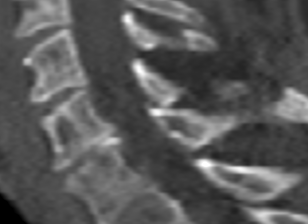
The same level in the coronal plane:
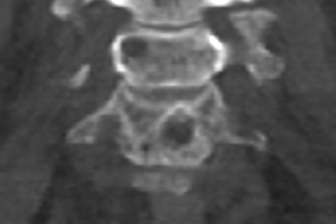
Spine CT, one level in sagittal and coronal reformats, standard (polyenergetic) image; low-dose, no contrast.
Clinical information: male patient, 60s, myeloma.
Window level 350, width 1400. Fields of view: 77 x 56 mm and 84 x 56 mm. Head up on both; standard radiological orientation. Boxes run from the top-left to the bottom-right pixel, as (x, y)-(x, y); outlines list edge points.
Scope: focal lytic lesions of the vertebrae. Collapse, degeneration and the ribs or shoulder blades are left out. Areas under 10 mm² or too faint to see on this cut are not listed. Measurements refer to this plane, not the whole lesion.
Region: cervical and thoracic spine.
The pictures are centered on C6. Also in view: C4, C5, C7, T1 and T2.
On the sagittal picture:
Focal osteolytic lesion, 7 x 4 mm, at (59, 116)-(76, 144).
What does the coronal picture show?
7 x 5 mm focal osteolytic lesion, at (121, 38)-(147, 61). Focal osteolytic lesion, 10 x 7 mm, at (160, 115)-(194, 149).
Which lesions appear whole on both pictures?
Sagittal (59, 116)-(76, 144) matches coronal (160, 115)-(194, 149); AP 4 mm, transverse 9 mm, craniocaudal 9 mm.